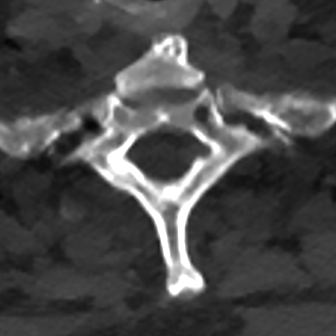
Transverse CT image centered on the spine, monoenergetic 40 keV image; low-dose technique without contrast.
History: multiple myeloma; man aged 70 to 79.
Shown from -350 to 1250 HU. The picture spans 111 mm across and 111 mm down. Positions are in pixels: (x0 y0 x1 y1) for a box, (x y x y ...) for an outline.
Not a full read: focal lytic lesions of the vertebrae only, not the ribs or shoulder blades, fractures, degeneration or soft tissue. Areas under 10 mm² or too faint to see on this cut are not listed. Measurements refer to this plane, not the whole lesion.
Cervical and thoracic spine.
Levels in the slice: C7 and T1.
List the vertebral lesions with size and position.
Lytic lesion, 6 by 5 mm, at (193 107 207 123).
Total: one lytic lesion.